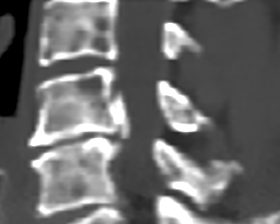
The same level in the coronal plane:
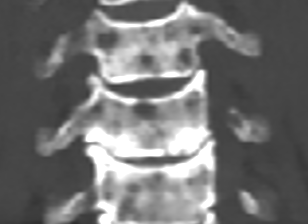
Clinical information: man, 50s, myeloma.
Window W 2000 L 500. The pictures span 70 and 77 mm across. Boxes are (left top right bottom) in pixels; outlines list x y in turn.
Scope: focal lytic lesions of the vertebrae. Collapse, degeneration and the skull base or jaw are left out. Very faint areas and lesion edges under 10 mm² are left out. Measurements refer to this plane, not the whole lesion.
Spine CT, one level in sagittal and coronal reformats, virtual monoenergetic reconstruction at 40 keV; non-contrast, dual-layer spectral CT.
The pictures show the cervical spine.
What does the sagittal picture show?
6 by 5 mm lytic lesion, at (77 76 101 94).
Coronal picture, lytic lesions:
6 by 4 mm lytic lesion, at (98 31 117 50). Lytic lesion, 4 by 3 mm, at (180 48 191 64). Lytic lesion, 6 by 4 mm, at (133 104 156 119).
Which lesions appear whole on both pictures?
The lesion at (77 76 101 94) (sagittal) is the one at (133 104 156 119) (coronal): 6 mm front to back, 6 mm side to side, 5 mm tall.